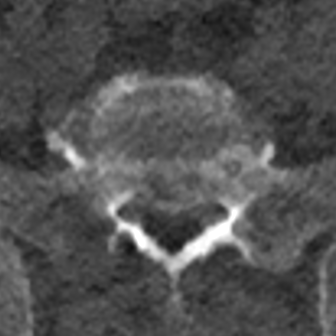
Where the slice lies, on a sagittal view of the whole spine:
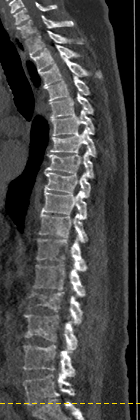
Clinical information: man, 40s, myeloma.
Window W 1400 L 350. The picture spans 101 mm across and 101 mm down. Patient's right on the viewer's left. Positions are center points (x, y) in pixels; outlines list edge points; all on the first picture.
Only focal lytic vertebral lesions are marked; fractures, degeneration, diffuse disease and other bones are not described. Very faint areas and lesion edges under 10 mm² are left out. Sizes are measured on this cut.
First image: axial CT of the spine, zoomed in, conventional reconstruction; low-dose, no contrast.
Level: L5.
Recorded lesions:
No lytic lesion was outlined on this cut.